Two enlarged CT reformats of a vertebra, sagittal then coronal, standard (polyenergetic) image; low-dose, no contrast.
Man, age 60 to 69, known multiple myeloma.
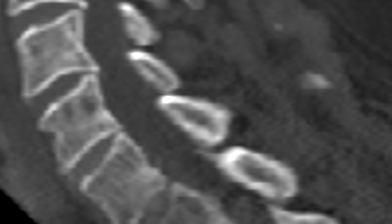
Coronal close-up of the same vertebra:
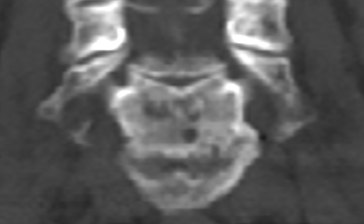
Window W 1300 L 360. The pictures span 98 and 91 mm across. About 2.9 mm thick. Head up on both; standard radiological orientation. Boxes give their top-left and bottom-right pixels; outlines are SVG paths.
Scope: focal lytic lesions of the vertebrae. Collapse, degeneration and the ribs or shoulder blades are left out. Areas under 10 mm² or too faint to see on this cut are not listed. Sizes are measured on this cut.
The pictures show the cervical and thoracic spine.
Centered on C6. Neighbors in view: C4, C5, C7, T1 and T2.
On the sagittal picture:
- Focal osteolytic lesion, partly visible, at x1=166 y1=197 x2=203 y2=223.
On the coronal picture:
Focal osteolytic lesion, 7 mm, at x1=145 y1=103 x2=171 y2=116.